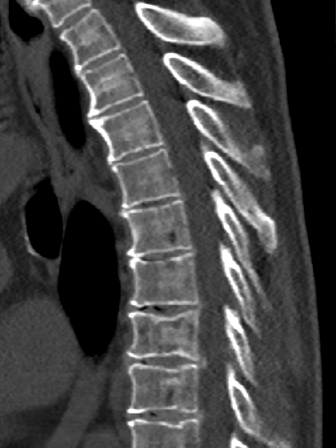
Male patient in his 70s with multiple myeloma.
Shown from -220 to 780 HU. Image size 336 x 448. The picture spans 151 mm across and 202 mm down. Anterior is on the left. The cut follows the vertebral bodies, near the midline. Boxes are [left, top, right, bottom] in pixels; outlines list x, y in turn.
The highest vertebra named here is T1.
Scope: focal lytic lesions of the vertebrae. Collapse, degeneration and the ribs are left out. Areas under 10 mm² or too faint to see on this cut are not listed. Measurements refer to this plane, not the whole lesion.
Spine CT, sagittal reformat, standard (polyenergetic) image; low-dose, no contrast.
The image shows T1 to T10.
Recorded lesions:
- 6 by 4 mm focal lytic lesion, at [168, 230, 176, 242].
- 6 by 4 mm focal lytic lesion, at [173, 216, 184, 226].
- 6 by 4 mm focal lytic lesion, at [139, 325, 147, 337].
- 4 by 3 mm focal lytic lesion, at [172, 321, 180, 328].
- 7 by 3 mm focal lytic lesion, at [166, 389, 173, 404].